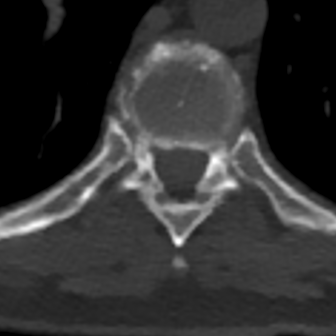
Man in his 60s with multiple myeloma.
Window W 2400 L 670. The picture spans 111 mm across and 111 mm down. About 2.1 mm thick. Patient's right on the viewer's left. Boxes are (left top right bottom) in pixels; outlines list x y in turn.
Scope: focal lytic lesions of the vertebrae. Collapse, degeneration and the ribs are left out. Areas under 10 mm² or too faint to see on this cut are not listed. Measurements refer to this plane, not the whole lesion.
Transverse CT image centered on the spine, monoenergetic 40 keV image; low-dose technique without contrast.
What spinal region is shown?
The slice lies in the thoracic spine.
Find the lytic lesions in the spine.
No focal lytic lesion is marked on this image.